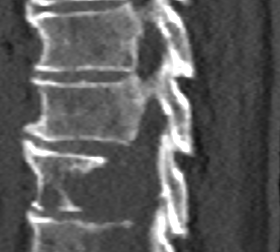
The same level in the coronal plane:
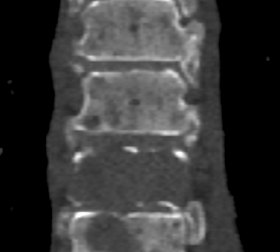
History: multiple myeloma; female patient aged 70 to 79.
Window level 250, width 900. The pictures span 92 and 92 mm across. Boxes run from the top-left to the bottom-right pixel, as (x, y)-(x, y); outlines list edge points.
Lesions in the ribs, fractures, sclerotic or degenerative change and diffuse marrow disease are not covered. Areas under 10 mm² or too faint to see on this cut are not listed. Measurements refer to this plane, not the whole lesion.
Sagittal and coronal CT close-ups of one vertebra, conventional image; low-dose technique without contrast.
The pictures show the thoracic spine.
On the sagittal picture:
5 x 3 mm focal osteolytic lesion, at (65, 98)-(75, 112). 8 x 5 mm focal osteolytic lesion, at (106, 115)-(122, 138). 32 x 15 mm focal osteolytic lesion, in 2 parts (size of the first), outline (113, 155) (153, 156) (158, 184) (134, 191) (106, 191) (99, 196) (99, 204) (95, 207) (75, 204) (61, 186) (64, 175) (67, 172) (90, 173) (103, 167) and (41, 183)-(60, 212). Focal osteolytic lesion, partly shown, at (44, 239)-(54, 251). Partly shown focal osteolytic lesion, at (82, 226)-(126, 251).
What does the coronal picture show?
5 x 3 mm focal osteolytic lesion, at (87, 116)-(98, 127). 8 x 4 mm focal osteolytic lesion, at (105, 105)-(118, 127). Focal osteolytic lesion, 36 x 18 mm, outline (94, 145) (120, 145) (132, 154) (141, 147) (150, 151) (168, 147) (180, 162) (177, 186) (185, 194) (183, 203) (162, 199) (158, 186) (146, 180) (107, 180) (94, 189) (78, 174). Focal osteolytic lesion, partly shown, at (84, 215)-(130, 251).
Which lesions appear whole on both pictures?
Sagittal (106, 115)-(122, 138) matches coronal (105, 105)-(118, 127); AP 5 mm, transverse 4 mm, craniocaudal 8 mm.